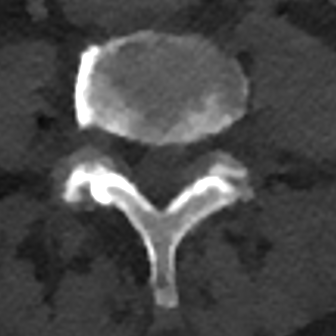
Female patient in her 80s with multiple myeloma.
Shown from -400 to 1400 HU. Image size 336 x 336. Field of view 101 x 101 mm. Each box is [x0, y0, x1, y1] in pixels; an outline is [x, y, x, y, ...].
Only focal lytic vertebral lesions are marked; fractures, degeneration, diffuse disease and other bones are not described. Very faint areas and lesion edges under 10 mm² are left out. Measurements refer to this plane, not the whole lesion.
Transverse CT image centered on the spine, monoenergetic 40 keV image; non-contrast, dual-layer spectral CT.
The slice lies in the lumbar spine.
The slice cuts parts of L4 and L5.
L4 lies at [63, 31, 246, 307].
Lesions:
No focal lytic lesion is marked on this image.